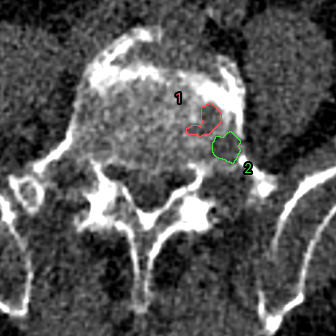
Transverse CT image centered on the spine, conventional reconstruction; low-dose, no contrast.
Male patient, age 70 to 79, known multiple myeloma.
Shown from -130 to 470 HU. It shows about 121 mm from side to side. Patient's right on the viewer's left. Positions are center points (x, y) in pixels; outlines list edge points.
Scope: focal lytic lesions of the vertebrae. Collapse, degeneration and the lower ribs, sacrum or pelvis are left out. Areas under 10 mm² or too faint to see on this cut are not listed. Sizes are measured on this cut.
Lumbar spine.
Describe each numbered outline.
1. Focal lytic lesion, 14 x 8 mm, outline (209, 104) (219, 112) (219, 122) (208, 133) (200, 135) (189, 133) (187, 129) (192, 126) (201, 127) (203, 123) (202, 108).
2. Focal lytic lesion, 11 x 10 mm, outline (230, 132) (239, 141) (237, 145) (239, 150) (232, 162) (217, 156) (213, 151) (213, 143) (216, 137) (223, 138).